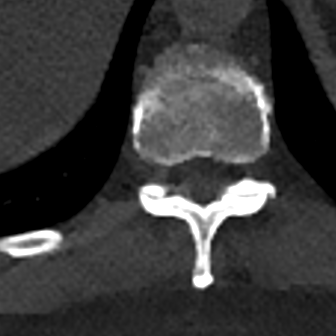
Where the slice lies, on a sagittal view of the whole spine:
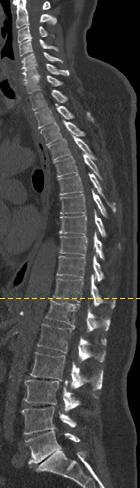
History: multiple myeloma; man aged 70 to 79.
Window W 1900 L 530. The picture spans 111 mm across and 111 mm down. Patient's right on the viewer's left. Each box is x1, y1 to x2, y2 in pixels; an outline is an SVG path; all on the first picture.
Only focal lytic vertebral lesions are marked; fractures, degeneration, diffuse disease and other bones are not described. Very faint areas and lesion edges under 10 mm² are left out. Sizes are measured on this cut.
First image: axial CT of the spine, zoomed in, monoenergetic 40 keV image; low-dose technique without contrast.
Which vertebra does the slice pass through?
The slice cuts parts of T11 and T12.
T11 lies at x1=132 y1=65 x2=274 y2=286.
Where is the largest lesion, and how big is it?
No lytic lesion is recorded on this cut.